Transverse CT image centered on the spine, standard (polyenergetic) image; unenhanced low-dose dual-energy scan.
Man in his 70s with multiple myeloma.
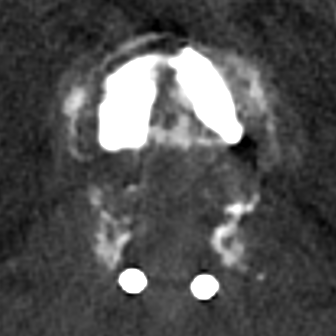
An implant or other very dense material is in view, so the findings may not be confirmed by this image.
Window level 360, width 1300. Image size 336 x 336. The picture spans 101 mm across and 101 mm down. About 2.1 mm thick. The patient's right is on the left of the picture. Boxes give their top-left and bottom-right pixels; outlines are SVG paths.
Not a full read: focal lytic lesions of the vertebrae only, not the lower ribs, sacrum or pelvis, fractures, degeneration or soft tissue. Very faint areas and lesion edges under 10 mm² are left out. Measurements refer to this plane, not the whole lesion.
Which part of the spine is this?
The slice lies in the lumbar spine.
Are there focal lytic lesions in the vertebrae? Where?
No lytic lesion is recorded on this cut.